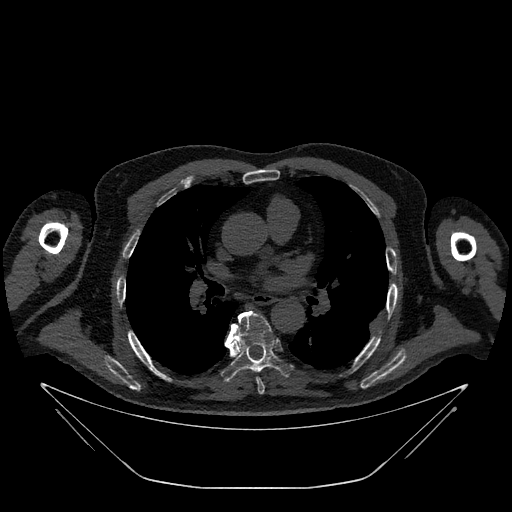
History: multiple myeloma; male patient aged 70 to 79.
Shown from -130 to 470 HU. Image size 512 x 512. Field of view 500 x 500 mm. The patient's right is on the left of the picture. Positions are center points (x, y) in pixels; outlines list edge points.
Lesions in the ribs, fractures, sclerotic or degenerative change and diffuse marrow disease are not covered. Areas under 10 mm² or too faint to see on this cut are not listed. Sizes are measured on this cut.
Transverse CT image of the body, monoenergetic 80 keV image; low-dose, no contrast.
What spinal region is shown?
The slice lies in the thoracic spine.
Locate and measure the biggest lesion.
16 x 8 mm focal osteolytic lesion, at center (242, 324).
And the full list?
- 16 x 8 mm focal osteolytic lesion, at center (242, 324).
- 13 x 7 mm focal osteolytic lesion, at center (246, 340).
- 7 x 6 mm focal osteolytic lesion, at center (258, 319).
- 12 x 9 mm focal osteolytic lesion, at center (267, 337).